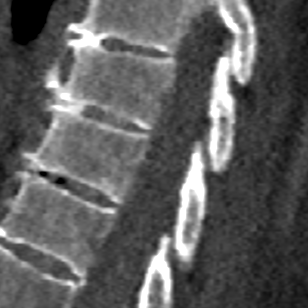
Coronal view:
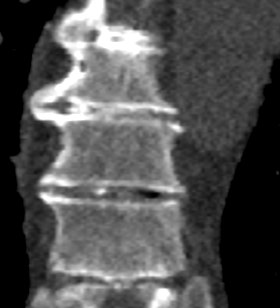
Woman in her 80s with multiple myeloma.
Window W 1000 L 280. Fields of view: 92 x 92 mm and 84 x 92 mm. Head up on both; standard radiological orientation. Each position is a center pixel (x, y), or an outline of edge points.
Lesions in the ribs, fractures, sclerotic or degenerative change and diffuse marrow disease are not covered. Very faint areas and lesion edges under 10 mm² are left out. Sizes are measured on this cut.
Two enlarged CT reformats of a vertebra, sagittal then coronal, standard (polyenergetic) image; low-dose technique without contrast.
Region: thoracic spine.
The pictures are centered on T8. Also in view: T7, T9, T10 and T11.
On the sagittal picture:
No lytic lesion is recorded on this cut.
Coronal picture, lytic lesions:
No focal lytic lesion is marked on this image.